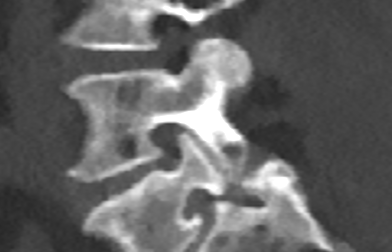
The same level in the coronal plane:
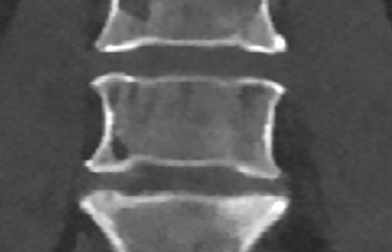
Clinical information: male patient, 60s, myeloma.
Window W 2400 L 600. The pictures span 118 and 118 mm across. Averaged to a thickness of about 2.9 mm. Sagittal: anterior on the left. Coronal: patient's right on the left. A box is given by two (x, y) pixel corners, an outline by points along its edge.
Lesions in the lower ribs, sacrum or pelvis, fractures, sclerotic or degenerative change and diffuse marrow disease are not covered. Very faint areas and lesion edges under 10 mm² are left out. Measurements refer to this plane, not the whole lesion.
Two enlarged CT reformats of a vertebra, sagittal then coronal, virtual monoenergetic reconstruction at 40 keV; low-dose technique without contrast.
Lumbar spine.
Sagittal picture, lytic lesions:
Lytic lesion, partly visible, at (182, 0)-(209, 8).
Lytic lesion, 8 mm, outline (136, 81) (140, 83) (139, 98) (132, 104) (120, 102) (119, 87) (123, 83) (132, 86).
Lytic lesion, 7 mm, outline (125, 136) (130, 137) (135, 145) (131, 158) (123, 158) (118, 150) (118, 143).
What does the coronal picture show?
Lytic lesion, partly visible, outline (122, 0) (147, 0) (147, 17) (140, 19) (133, 15).
Lytic lesion, 6 mm, at (109, 84)-(118, 104).
Lytic lesion, 7 mm, at (112, 137)-(127, 159).
Lytic lesion, 8 mm, outline (244, 86) (259, 86) (264, 92) (257, 93) (245, 106) (239, 100).
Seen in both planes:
Sagittal (118, 81)-(140, 104) matches coronal (109, 84)-(118, 104); AP 7 mm, transverse 3 mm, craniocaudal 7 mm.
The lesion at (118, 136)-(135, 158) (sagittal) is the one at (112, 137)-(127, 159) (coronal): 5 mm front to back, 5 mm side to side, 7 mm tall.